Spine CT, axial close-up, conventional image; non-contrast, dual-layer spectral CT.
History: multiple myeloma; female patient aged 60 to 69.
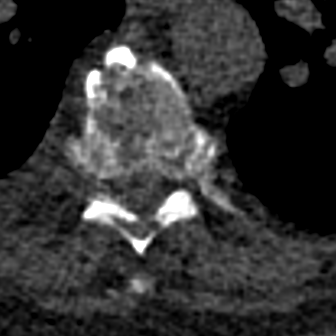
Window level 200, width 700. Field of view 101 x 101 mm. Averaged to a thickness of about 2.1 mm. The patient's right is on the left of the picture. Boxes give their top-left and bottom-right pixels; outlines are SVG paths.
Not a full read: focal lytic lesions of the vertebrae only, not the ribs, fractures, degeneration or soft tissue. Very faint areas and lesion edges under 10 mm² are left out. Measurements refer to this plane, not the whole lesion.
Region: thoracic spine.
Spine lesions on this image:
[{"label": "focal osteolytic lesion", "size": "9 x 5 mm", "location": "seen as 2 separate areas, of which the first was measured, outline M106 68H114L119 74L113 82L115 96H108L106 88L102 86Z and x1=120 y1=88 x2=132 y2=103"},
{"label": "focal osteolytic lesion", "size": "7 x 6 mm", "location": "outline M129 146L138 154V160L125 168L120 164L117 154Z"}]